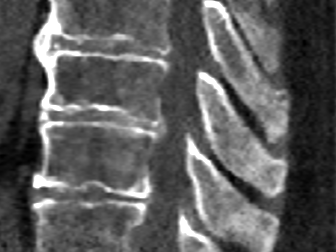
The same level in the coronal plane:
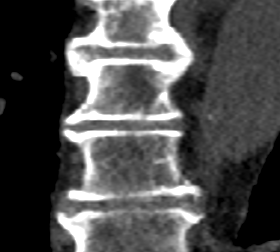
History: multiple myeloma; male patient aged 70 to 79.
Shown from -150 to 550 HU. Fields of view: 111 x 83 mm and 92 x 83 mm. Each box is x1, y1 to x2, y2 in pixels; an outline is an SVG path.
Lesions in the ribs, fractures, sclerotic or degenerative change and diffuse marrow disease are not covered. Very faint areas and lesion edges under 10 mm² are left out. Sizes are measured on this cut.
Two enlarged CT reformats of a vertebra, sagittal then coronal, conventional reconstruction; low-dose, no contrast.
The pictures show the thoracic spine.
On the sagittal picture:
Partly visible osteolytic lesion, seen as 2 separate areas, x1=70 y1=0 x2=89 y2=25 and x1=109 y1=0 x2=124 y2=24. 13 x 8 mm osteolytic lesion, at x1=57 y1=58 x2=83 y2=93.
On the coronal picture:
14 x 8 mm osteolytic lesion, at x1=123 y1=65 x2=154 y2=103.
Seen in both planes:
The lesion at x1=57 y1=58 x2=83 y2=93 (sagittal) is the one at x1=123 y1=65 x2=154 y2=103 (coronal): 9 mm front to back, 10 mm side to side, 13 mm tall.